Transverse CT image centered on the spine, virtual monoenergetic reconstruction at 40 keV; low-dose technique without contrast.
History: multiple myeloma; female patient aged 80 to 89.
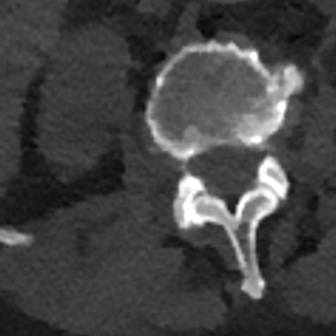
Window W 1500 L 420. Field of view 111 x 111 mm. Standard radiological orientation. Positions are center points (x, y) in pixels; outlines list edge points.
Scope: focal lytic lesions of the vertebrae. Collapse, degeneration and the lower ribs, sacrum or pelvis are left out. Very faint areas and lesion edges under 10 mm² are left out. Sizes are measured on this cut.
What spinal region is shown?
Lumbar spine.
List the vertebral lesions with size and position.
No lytic lesion was outlined on this cut.